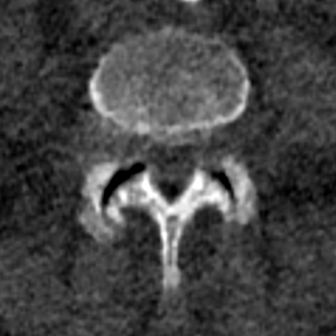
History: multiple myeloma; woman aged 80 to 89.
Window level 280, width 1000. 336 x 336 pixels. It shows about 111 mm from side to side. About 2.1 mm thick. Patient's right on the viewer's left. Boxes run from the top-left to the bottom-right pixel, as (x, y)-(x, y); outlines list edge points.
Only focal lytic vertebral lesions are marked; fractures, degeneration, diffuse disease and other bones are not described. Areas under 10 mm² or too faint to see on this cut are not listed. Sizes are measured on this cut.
Axial CT slice, enlarged on the vertebra, conventional reconstruction; low-dose, no contrast.
The slice lies in the lumbar spine.
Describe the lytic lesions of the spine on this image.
No lytic lesion was outlined on this cut.